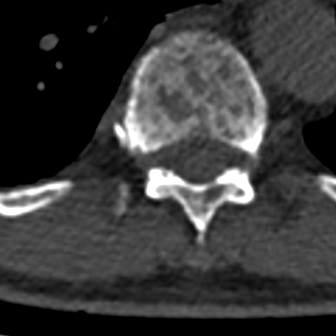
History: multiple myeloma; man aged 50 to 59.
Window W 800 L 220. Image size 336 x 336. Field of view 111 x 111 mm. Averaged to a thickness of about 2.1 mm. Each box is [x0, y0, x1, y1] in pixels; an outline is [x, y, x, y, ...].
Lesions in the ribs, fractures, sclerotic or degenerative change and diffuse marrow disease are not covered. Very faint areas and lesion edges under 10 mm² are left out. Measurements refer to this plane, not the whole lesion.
Transverse CT image centered on the spine, conventional reconstruction; unenhanced low-dose dual-energy scan.
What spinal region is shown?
Thoracic spine.
Level: T11.
Vertebra: [117, 33, 267, 233].
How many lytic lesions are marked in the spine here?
Five lytic lesions.
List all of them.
- 16 mm lytic lesion, in 2 parts (size of the first), outline [161, 86, 167, 95, 182, 92, 183, 98, 197, 112, 183, 121, 173, 121, 157, 102, 159, 96, 156, 90] and [184, 55, 203, 92].
- 6 mm lytic lesion, at [205, 187, 222, 200].
- 7 mm lytic lesion, at [207, 90, 225, 106].
- 7 mm lytic lesion, at [216, 56, 228, 77].
- 4 mm lytic lesion, at [229, 106, 242, 116].